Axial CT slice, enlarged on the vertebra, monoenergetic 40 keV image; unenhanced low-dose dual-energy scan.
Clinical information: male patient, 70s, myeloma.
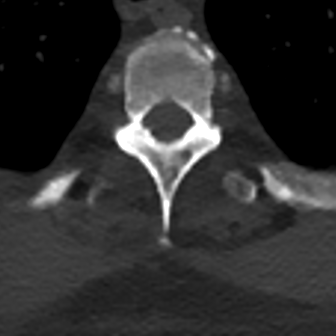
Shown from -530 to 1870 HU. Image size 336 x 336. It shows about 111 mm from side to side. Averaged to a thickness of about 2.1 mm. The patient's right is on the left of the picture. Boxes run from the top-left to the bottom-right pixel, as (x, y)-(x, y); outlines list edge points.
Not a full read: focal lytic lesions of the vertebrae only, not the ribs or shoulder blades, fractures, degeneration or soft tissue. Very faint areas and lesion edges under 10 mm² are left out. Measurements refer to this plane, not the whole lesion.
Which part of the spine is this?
Thoracic spine.
The vertebra's cross-section is at (116, 41)-(218, 225).
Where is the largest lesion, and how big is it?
No lytic lesion was outlined on this cut.